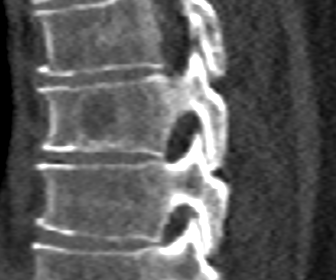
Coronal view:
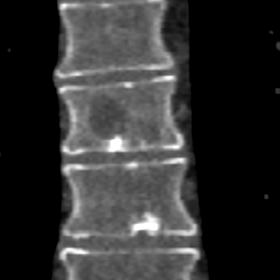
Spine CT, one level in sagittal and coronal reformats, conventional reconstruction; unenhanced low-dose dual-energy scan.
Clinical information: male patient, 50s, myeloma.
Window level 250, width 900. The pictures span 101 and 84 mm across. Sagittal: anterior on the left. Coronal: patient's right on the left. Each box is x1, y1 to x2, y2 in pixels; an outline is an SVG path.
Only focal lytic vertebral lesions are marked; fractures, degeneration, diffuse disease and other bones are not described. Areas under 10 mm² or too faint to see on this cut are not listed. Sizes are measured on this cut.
Thoracic spine.
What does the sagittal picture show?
- Focal osteolytic lesion, 14 by 10 mm, outline M104 92L114 96L115 122L103 127L100 133L93 137L82 125V103L90 96Z.
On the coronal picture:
- Focal osteolytic lesion, 13 by 10 mm, outline M103 95L113 98L117 107L124 112V129L119 133L105 136L96 131L89 121L92 102L99 100Z.
- Focal osteolytic lesion, 5 by 3 mm, at x1=147 y1=126 x2=156 y2=141.
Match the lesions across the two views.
The lesion at x1=82 y1=92 x2=115 y2=137 (sagittal) is the one at x1=89 y1=95 x2=124 y2=136 (coronal): 10 mm front to back, 11 mm side to side, 14 mm tall.